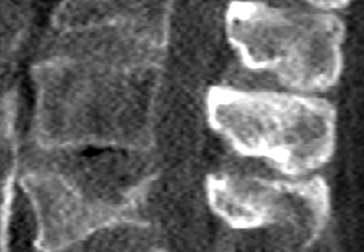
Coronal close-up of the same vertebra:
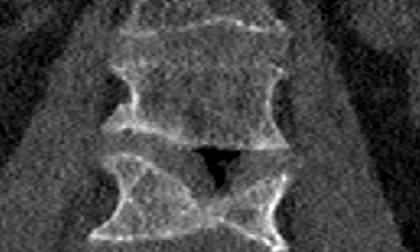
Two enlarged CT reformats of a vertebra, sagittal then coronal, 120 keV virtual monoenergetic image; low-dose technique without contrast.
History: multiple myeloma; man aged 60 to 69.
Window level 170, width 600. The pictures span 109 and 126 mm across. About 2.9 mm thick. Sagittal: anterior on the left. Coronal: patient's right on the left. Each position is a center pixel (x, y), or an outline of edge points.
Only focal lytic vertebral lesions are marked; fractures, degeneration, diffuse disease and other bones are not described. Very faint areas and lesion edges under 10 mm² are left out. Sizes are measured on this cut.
Region: lumbar spine.
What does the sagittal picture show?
- 33 mm osteolytic lesion, outline (75, 66) (87, 70) (108, 67) (113, 74) (135, 74) (139, 83) (146, 78) (152, 82) (150, 105) (137, 132) (129, 136) (116, 123) (104, 127) (100, 133) (89, 130) (86, 113) (98, 87) (87, 72) (73, 80) (68, 94) (59, 99) (62, 131) (53, 131) (47, 114) (50, 88) (57, 86).
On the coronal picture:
25 mm osteolytic lesion, in 2 parts (size of the first), outline (179, 63) (189, 75) (192, 71) (195, 73) (199, 67) (203, 71) (203, 130) (199, 133) (192, 131) (188, 124) (188, 107) (193, 95) (188, 93) (186, 87) (180, 91) (175, 85) (172, 101) (172, 94) (169, 91) (164, 93) (162, 99) (162, 90) (159, 87) (151, 96) (148, 81) (145, 80) (143, 83) (150, 67) (166, 67) (168, 71) (165, 78) (169, 80) (171, 70) and center (247, 96).
6 mm osteolytic lesion, in 2 parts (size of the first), center (151, 182) and center (139, 193).
9 mm osteolytic lesion, at center (241, 216).